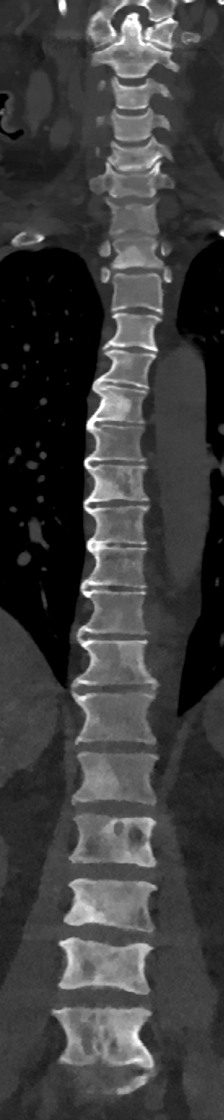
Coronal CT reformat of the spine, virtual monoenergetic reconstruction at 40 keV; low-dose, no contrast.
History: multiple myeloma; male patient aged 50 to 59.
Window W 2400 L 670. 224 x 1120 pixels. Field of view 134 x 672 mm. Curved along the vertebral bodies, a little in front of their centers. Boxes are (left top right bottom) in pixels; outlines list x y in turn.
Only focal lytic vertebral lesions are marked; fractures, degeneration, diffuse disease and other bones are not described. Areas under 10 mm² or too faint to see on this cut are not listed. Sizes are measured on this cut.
The image shows C1 to L5.
Findings:
- Osteolytic lesion, 1.8 x 0.9 cm, at (105 553 134 568).
- Osteolytic lesion, 1.2 x 0.9 cm, at (85 836 99 855).
- Osteolytic lesion, 0.9 x 0.6 cm, at (114 821 123 834).
- Osteolytic lesion, 1.2 x 0.8 cm, at (129 826 143 845).
- Osteolytic lesion, 1.1 x 0.5 cm, at (138 908 145 925).
- Osteolytic lesion, 1.1 x 0.8 cm, at (82 961 95 978).
- Osteolytic lesion, 1.7 x 0.8 cm, at (81 1026 93 1054).